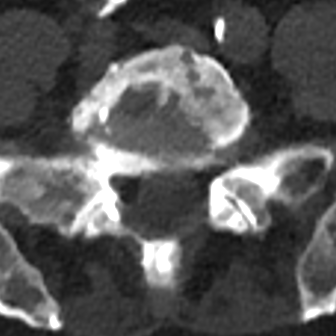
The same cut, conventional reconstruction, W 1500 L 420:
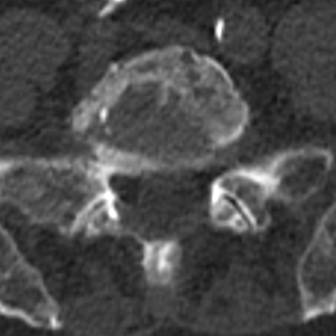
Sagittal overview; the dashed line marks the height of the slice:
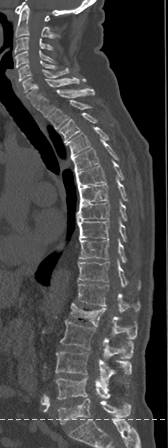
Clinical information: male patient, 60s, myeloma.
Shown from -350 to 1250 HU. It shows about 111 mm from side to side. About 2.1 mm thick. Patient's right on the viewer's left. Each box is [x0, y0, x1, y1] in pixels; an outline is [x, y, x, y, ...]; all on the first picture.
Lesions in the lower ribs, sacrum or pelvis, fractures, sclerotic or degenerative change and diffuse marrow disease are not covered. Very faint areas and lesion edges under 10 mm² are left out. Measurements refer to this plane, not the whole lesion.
First image: axial CT slice, enlarged on the vertebra, monoenergetic 40 keV image; unenhanced low-dose dual-energy scan.
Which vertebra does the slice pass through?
This is L5.
L5 lies at [73, 46, 250, 234].
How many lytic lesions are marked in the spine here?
One focal lytic lesion.
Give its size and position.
5 x 4 mm focal lytic lesion, in 3 parts (size of the first), [180, 50, 193, 65], [194, 88, 208, 98] and [188, 70, 199, 84].